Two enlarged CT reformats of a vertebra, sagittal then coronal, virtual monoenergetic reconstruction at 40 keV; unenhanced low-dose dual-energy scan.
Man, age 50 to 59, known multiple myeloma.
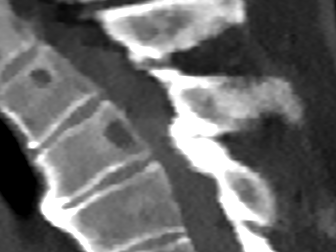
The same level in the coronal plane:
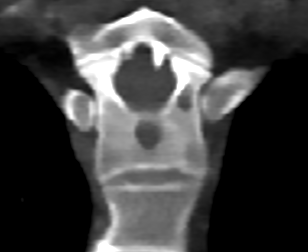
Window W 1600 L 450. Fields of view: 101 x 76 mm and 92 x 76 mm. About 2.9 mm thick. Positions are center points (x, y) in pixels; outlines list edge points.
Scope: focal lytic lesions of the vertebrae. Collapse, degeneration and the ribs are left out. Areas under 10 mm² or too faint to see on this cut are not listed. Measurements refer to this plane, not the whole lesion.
The pictures show the thoracic spine.
The pictures are centered on T3. Also in view: T1, T2, T4 and T5.
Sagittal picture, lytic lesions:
6 x 5 mm osteolytic lesion, at center (40, 78). Osteolytic lesion, 10 x 6 mm, at center (120, 134).
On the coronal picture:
9 x 7 mm osteolytic lesion, at center (147, 135). Osteolytic lesion, 5 x 4 mm, at center (183, 101).
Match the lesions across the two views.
Sagittal center (120, 134) matches coronal center (147, 135).